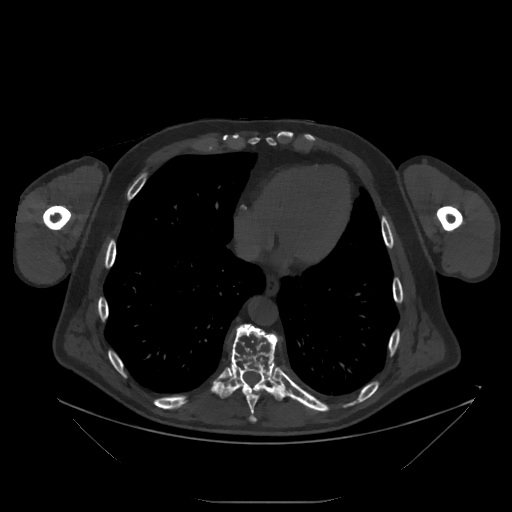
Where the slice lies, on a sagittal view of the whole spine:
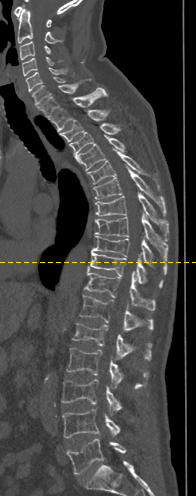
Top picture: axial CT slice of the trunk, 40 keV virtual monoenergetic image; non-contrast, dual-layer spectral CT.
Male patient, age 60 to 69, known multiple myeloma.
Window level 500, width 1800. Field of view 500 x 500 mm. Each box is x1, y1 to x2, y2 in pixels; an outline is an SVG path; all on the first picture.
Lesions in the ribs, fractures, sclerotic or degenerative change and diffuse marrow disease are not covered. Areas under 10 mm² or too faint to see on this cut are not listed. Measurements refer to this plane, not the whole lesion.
Levels in the slice: T9 and T10.
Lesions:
[{"label": "osteolytic lesion", "size": "37 mm", "location": "seen as 3 separate areas, of which the first was measured, outline M251 334H253L258 339V341L262 337L265 338L266 341L269 343V351H259L261 346L267 343L264 340L255 346V354H253V351L249 347H244V350L249 354H243L242 357L235 358V355L238 357L240 356L235 349L236 344L239 341V338L244 335L248 337Z, x1=256 y1=355 x2=268 y2=370 and x1=236 y1=360 x2=247 y2=369"},
{"label": "osteolytic lesion", "size": "10 mm", "location": "x1=248 y1=362 x2=257 y2=369"},
{"label": "osteolytic lesion", "size": "6 mm", "location": "x1=266 y1=382 x2=271 y2=386"}]